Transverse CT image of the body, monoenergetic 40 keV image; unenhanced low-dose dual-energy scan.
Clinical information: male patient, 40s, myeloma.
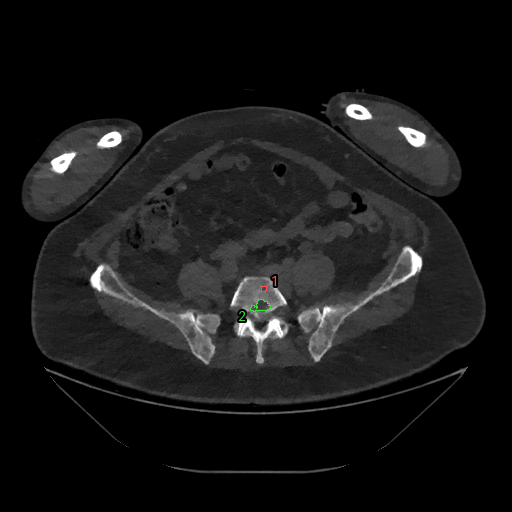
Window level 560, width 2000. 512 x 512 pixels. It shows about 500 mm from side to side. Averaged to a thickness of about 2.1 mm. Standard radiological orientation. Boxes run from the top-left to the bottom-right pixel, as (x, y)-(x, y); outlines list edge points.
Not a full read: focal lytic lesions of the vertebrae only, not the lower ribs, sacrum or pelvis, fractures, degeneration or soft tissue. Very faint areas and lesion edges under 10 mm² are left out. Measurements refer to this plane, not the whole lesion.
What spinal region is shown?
The slice lies in the lumbar spine.
The vertebra's cross-section is at (231, 277)-(286, 363).
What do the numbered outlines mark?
1. Focal osteolytic lesion, 5 by 4 mm, at (262, 287)-(265, 290).
2. Focal osteolytic lesion, 19 by 10 mm, at (251, 300)-(269, 310).